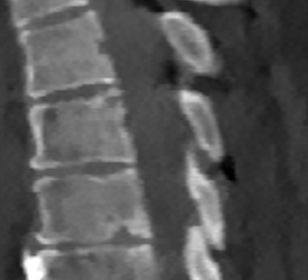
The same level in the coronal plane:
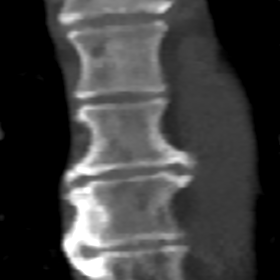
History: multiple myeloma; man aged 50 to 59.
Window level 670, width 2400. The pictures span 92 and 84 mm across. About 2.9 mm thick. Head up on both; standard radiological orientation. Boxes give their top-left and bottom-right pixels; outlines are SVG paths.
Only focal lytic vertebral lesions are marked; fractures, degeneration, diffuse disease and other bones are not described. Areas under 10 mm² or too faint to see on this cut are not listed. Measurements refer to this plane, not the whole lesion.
Sagittal and coronal CT close-ups of one vertebra, 40 keV virtual monoenergetic image; unenhanced low-dose dual-energy scan.
Region: thoracic spine.
Centered on T5. Also in view: T3, T4, T6 and T7.
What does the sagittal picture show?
1.2 x 0.5 cm focal lytic lesion, outline M45 136L48 137L51 146L58 147L61 155L71 150L80 152V155L76 159H58L48 155L43 142Z.
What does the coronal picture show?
0.5 x 0.4 cm focal lytic lesion, at x1=93 y1=42 x2=105 y2=56.
0.9 x 0.4 cm focal lytic lesion, at x1=109 y1=138 x2=131 y2=160.
0.5 x 0.3 cm focal lytic lesion, at x1=136 y1=192 x2=147 y2=208.
Partly shown focal lytic lesion, at x1=132 y1=264 x2=154 y2=279.
0.4 x 0.4 cm focal lytic lesion, at x1=152 y1=252 x2=166 y2=264.
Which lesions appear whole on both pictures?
Sagittal x1=43 y1=136 x2=80 y2=159 matches coronal x1=109 y1=138 x2=131 y2=160; AP 11 mm, transverse 7 mm, craniocaudal 7 mm.